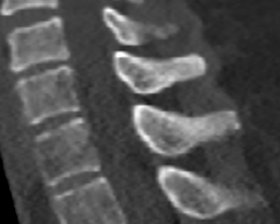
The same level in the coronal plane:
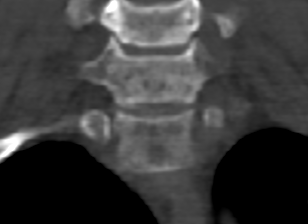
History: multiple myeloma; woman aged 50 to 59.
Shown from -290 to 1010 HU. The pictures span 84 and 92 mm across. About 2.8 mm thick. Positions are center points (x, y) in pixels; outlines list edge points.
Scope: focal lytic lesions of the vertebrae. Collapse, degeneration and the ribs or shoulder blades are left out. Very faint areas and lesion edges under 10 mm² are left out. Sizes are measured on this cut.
Two enlarged CT reformats of a vertebra, sagittal then coronal, standard (polyenergetic) image; non-contrast, dual-layer spectral CT.
Region: cervical and thoracic spine.
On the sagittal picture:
| Finding | Size | Location |
|---|---|---|
| lytic lesion | 6 by 5 mm | center (51, 167) |
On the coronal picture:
| Finding | Size | Location |
|---|---|---|
| lytic lesion | 6 by 3 mm | center (118, 83) |
| lytic lesion | 6 by 5 mm | center (156, 153) |
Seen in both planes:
Sagittal center (51, 167) matches coronal center (156, 153); AP 6 mm, transverse 5 mm, craniocaudal 5 mm.